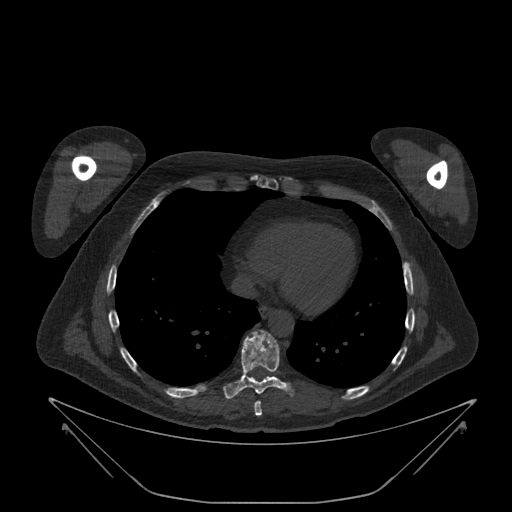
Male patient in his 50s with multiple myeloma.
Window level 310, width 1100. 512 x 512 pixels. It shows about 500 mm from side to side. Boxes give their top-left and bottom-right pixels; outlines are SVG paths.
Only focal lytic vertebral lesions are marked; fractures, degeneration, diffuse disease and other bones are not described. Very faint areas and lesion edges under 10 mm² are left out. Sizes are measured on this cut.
Axial CT slice of the trunk, conventional image; low-dose, no contrast.
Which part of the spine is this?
Thoracic spine.
Vertebra: x1=224 y1=330 x2=292 y2=397.
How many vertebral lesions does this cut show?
Three lytic lesions.
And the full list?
6 by 5 mm lytic lesion, at x1=246 y1=350 x2=250 y2=355.
5 by 4 mm lytic lesion, at x1=249 y1=334 x2=252 y2=337.
9 by 8 mm lytic lesion, in 2 parts (size of the first), x1=267 y1=361 x2=274 y2=368 and x1=262 y1=341 x2=268 y2=347.